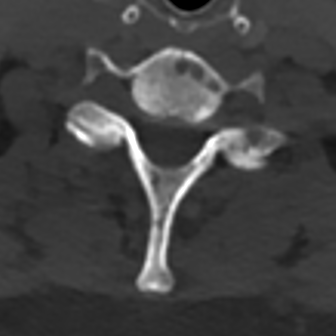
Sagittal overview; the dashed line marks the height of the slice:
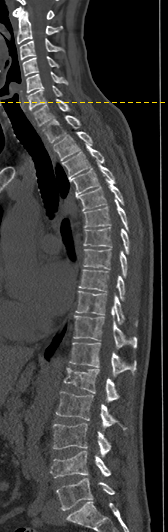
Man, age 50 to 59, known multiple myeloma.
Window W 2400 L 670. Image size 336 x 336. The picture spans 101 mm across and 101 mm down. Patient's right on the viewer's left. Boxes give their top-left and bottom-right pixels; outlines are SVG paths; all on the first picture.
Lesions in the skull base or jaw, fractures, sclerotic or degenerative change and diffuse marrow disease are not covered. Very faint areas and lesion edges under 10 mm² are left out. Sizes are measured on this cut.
Top picture: transverse CT image centered on the spine, monoenergetic 40 keV image; low-dose technique without contrast.
The slice cuts parts of C6 and C7.
Spine lesions on this image:
- 0.9 x 0.4 cm focal osteolytic lesion, at x1=175 y1=61 x2=202 y2=78.
- 0.5 x 0.4 cm focal osteolytic lesion, at x1=247 y1=128 x2=260 y2=143.